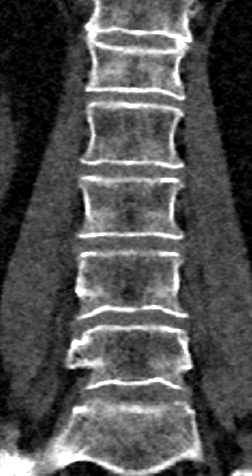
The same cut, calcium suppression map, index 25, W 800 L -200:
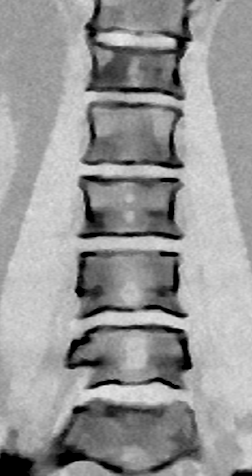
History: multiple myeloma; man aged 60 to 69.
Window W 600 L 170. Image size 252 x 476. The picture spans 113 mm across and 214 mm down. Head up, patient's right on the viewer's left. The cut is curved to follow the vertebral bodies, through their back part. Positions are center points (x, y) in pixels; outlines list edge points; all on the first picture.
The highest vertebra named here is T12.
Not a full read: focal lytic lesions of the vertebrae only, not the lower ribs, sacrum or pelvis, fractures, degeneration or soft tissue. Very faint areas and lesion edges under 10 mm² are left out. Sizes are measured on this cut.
Top picture: spine CT, coronal reformat, conventional image; non-contrast, dual-layer spectral CT.
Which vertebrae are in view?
Vertebrae in view: T12 to L5.
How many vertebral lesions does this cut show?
Five osteolytic lesions.
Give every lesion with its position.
13 x 9 mm osteolytic lesion, outline (133, 58) (138, 58) (136, 67) (142, 72) (147, 73) (146, 79) (141, 79) (135, 86) (132, 86) (130, 83) (131, 78) (128, 75) (130, 72) (127, 69).
11 x 8 mm osteolytic lesion, at center (106, 129).
10 x 6 mm osteolytic lesion, at center (160, 126).
9 x 8 mm osteolytic lesion, at center (130, 294).
13 x 9 mm osteolytic lesion, at center (135, 358).